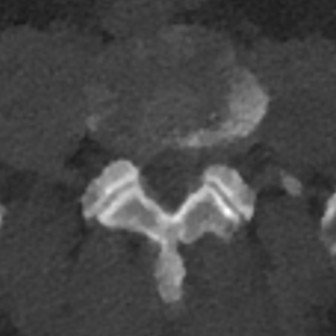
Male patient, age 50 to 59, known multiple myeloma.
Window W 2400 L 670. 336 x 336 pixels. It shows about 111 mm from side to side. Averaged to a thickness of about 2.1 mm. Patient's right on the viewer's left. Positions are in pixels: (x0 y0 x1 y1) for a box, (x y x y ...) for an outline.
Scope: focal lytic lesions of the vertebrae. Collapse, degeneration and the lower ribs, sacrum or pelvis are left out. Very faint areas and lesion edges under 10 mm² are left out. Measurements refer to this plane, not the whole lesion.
Spine CT, axial close-up, virtual monoenergetic reconstruction at 40 keV; low-dose, no contrast.
The slice lies in the lumbar spine.
Recorded lesions:
No lytic lesion was outlined on this cut.